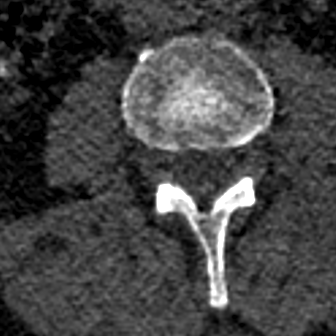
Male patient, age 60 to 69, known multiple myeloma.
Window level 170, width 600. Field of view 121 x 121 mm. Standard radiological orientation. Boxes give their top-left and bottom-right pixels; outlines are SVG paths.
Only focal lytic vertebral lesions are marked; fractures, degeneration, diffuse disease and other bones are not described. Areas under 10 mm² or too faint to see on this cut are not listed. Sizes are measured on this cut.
Spine CT, axial close-up, conventional reconstruction; low-dose technique without contrast.
Lumbar spine.
Level: L3.
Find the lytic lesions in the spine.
Focal osteolytic lesion, 20 by 11 mm, outline M157 83L164 86L162 93L164 98L150 114L163 131L159 138L150 135L148 126L141 119L135 118L137 114L151 111V91Z. Focal osteolytic lesion, 9 by 5 mm, at x1=204 y1=125 x2=226 y2=141.
Summary: two focal osteolytic lesions. The largest measures 20 by 11 mm.